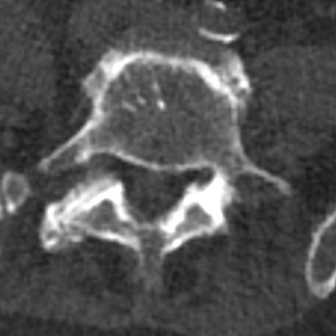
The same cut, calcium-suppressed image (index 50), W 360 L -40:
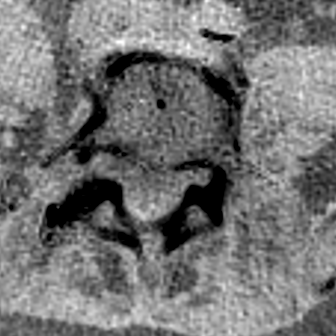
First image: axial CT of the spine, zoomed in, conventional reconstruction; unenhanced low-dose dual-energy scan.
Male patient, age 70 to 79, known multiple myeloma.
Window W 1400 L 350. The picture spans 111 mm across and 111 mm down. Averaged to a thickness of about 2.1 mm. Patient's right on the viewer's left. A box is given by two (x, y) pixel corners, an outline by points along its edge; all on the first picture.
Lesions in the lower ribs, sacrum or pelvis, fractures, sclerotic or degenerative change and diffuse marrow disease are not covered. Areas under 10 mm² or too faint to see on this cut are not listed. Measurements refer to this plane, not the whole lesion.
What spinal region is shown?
Region: lumbar spine.
The slice passes through L5.
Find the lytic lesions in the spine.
No lytic lesion is recorded on this cut.